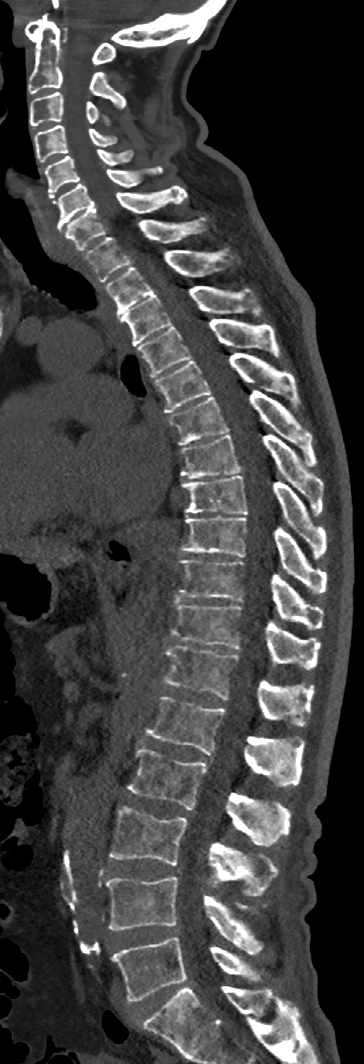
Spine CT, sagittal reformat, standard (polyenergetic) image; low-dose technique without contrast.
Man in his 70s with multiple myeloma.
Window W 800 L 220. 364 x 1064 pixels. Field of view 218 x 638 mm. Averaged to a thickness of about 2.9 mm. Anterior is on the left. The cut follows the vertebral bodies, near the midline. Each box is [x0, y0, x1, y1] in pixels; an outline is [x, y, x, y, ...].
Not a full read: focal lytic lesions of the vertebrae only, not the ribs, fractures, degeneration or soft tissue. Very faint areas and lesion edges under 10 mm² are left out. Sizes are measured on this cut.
The image shows C1 to L5.
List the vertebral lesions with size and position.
1.4 x 0.9 cm focal lytic lesion, in 2 parts (size of the first), [32, 64, 46, 86] and [40, 46, 56, 61]; mean about 70 HU. 1.4 x 0.9 cm focal lytic lesion, at [34, 99, 49, 119]; mean about 60 HU. 1.3 x 0.6 cm focal lytic lesion, at [39, 135, 49, 156]; mean about 70 HU. Focal lytic lesion, 0.8 x 0.6 cm, at [76, 229, 85, 239]. 0.6 x 0.4 cm focal lytic lesion, at [98, 269, 106, 275]. Focal lytic lesion, 1.3 x 0.6 cm, at [128, 281, 148, 291]; mean about 140 HU. Focal lytic lesion, 0.6 x 0.5 cm, at [138, 324, 145, 333]. Focal lytic lesion, 0.9 x 0.6 cm, at [150, 344, 160, 358]; mean about 60 HU. Focal lytic lesion, 0.9 x 0.5 cm, at [169, 389, 179, 400]. Focal lytic lesion, 1.0 x 0.7 cm, at [184, 383, 197, 394]; mean about 80 HU. 0.5 x 0.4 cm focal lytic lesion, at [174, 416, 181, 423]. Focal lytic lesion, 0.9 x 0.7 cm, at [189, 417, 201, 431]. 0.7 x 0.5 cm focal lytic lesion, at [187, 451, 194, 461]. Focal lytic lesion, 0.5 x 0.3 cm, at [311, 482, 315, 490]. Focal lytic lesion, 1.4 x 0.9 cm, in 2 parts (size of the first), [195, 487, 210, 508] and [216, 486, 221, 494]; mean about 80 HU. 0.9 x 0.5 cm focal lytic lesion, at [190, 563, 198, 577]. Focal lytic lesion, 0.7 x 0.5 cm, at [220, 566, 230, 574]. 0.8 x 0.5 cm focal lytic lesion, at [236, 565, 243, 577]. 0.7 x 0.6 cm focal lytic lesion, at [309, 611, 318, 622]. 1.5 x 1.3 cm focal lytic lesion, at [182, 651, 206, 674]; mean about 60 HU. Focal lytic lesion, 1.6 x 0.7 cm, at [158, 711, 173, 732]; mean about 50 HU. 0.4 x 0.3 cm focal lytic lesion, at [293, 742, 298, 746].
Summary: 22 focal lytic lesions.